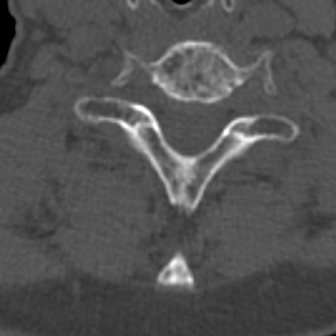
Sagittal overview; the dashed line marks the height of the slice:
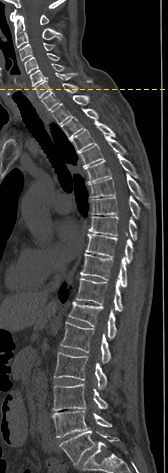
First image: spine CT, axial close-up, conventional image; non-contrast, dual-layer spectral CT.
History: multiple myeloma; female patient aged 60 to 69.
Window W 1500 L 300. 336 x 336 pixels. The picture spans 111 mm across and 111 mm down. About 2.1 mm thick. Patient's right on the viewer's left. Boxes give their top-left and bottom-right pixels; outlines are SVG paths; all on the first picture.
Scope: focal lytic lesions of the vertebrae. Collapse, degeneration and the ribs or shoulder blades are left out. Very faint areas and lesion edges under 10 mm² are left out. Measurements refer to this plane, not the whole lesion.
The slice cuts parts of C6, C7 and T1.
Findings:
Lytic lesion, 7 mm, at x1=163 y1=54 x2=180 y2=72.
In all, one lytic lesion on this image.